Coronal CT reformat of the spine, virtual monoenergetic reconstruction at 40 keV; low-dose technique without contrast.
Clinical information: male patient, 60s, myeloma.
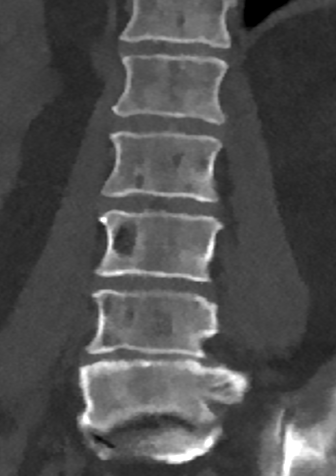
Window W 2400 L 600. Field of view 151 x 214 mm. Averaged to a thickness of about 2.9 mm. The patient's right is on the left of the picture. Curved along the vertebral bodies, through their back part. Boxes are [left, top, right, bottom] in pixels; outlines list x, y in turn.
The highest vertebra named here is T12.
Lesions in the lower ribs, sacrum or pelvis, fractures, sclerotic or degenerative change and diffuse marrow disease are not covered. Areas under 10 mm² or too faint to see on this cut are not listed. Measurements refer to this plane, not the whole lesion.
Vertebrae in view: T12 to L5.
Lesions:
[{"label": "osteolytic lesion", "size": "6 by 4 mm", "location": "[135, 175, 143, 187]"},
{"label": "osteolytic lesion", "size": "7 by 4 mm", "location": "[172, 153, 182, 167]"},
{"label": "osteolytic lesion", "size": "13 by 9 mm", "location": "outline [120, 228, 134, 228, 134, 236, 131, 239, 132, 246, 129, 254, 122, 253, 114, 247, 116, 242, 115, 237]"},
{"label": "osteolytic lesion", "size": "5 by 4 mm", "location": "[103, 334, 111, 344]"},
{"label": "osteolytic lesion", "size": "7 by 3 mm", "location": "[104, 298, 111, 312]"}]